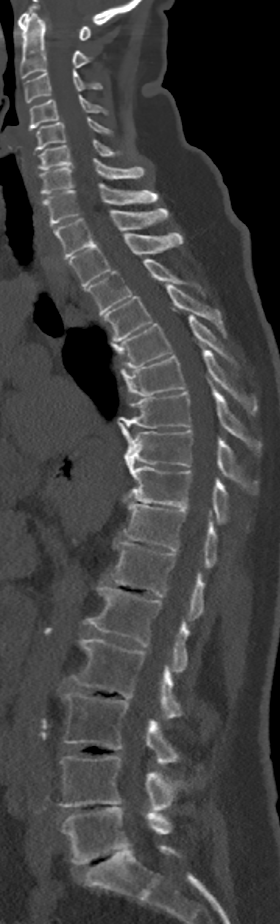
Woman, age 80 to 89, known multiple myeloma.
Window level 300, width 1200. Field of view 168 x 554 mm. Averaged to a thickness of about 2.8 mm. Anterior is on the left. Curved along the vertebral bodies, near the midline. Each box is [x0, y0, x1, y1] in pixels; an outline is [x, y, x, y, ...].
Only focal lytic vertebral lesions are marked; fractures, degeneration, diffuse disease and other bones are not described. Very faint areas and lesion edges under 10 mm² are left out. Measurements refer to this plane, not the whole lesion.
Sagittal reconstruction of a spine CT, monoenergetic 80 keV image; unenhanced low-dose dual-energy scan.
The image shows C1 to L5.
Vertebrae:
C1: [19, 7, 89, 41]
C2: [20, 11, 88, 77]
C3: [23, 70, 102, 102]
C4: [30, 95, 108, 128]
C5: [35, 117, 111, 150]
C6: [39, 138, 118, 169]
C7: [39, 158, 144, 193]
T1: [43, 184, 156, 225]
T2: [55, 209, 167, 257]
T3: [69, 234, 181, 287]
T4: [86, 259, 184, 313]
T5: [104, 284, 225, 340]
T6: [112, 315, 224, 367]
T7: [122, 350, 256, 413]
T8: [121, 389, 259, 451]
T9: [120, 426, 239, 481]
T10: [128, 465, 227, 523]
T11: [123, 503, 217, 567]
T12: [111, 543, 203, 619]
L1: [84, 587, 189, 672]
L2: [73, 639, 181, 718]
L3: [63, 694, 179, 764]
L4: [59, 756, 186, 810]
L5: [62, 807, 172, 863]
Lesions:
6 by 5 mm osteolytic lesion, at [45, 107, 52, 116]. Osteolytic lesion, 6 by 3 mm, at [56, 130, 61, 139]. 7 by 4 mm osteolytic lesion, at [47, 152, 54, 162]. Osteolytic lesion, 10 by 7 mm, at [109, 275, 122, 289]. 14 by 11 mm osteolytic lesion, at [165, 474, 183, 493]. Osteolytic lesion, 6 by 4 mm, at [71, 715, 77, 723].
Total: six osteolytic lesions. The largest measures 14 by 11 mm.